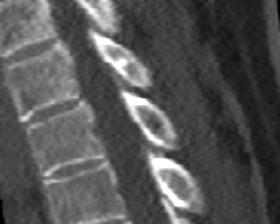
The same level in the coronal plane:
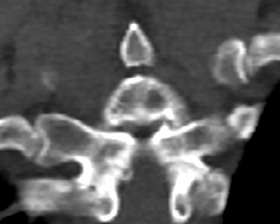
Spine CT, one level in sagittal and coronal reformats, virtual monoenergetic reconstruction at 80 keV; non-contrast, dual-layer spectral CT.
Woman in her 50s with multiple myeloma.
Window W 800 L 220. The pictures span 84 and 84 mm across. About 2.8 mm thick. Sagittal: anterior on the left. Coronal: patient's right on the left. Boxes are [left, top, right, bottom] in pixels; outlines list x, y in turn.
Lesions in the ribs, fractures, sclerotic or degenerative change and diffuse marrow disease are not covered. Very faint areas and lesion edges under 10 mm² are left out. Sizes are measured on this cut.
Thoracic spine.
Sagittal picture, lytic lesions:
Focal lytic lesion, 6 by 4 mm, at [21, 93, 35, 109]. 5 by 3 mm focal lytic lesion, at [148, 117, 161, 131].
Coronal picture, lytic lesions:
5 by 4 mm focal lytic lesion, at [148, 92, 162, 107].
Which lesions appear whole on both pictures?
Sagittal [148, 117, 161, 131] matches coronal [148, 92, 162, 107]; AP 4 mm, transverse 4 mm, craniocaudal 5 mm.